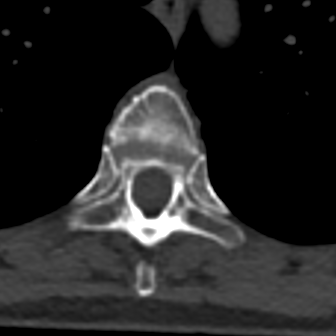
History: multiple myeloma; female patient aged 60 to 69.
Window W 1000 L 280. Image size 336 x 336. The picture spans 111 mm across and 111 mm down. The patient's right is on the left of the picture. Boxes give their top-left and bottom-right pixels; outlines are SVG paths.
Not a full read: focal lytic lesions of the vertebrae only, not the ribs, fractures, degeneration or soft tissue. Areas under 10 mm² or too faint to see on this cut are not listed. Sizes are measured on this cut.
Transverse CT image centered on the spine, standard (polyenergetic) image; low-dose technique without contrast.
The slice lies in the thoracic spine.
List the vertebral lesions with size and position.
Focal osteolytic lesion, 13 mm, outline M165 98H170L177 105L186 120L185 132L175 125L172 111L163 101Z; attenuation near 100 HU.
Summary: one focal osteolytic lesion.